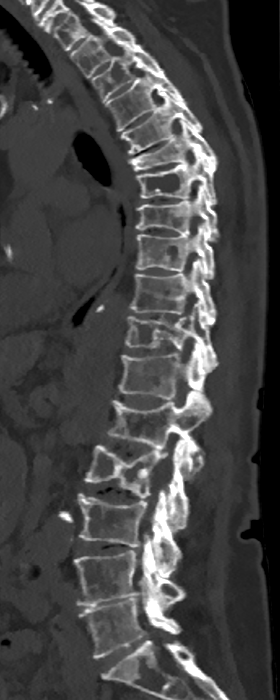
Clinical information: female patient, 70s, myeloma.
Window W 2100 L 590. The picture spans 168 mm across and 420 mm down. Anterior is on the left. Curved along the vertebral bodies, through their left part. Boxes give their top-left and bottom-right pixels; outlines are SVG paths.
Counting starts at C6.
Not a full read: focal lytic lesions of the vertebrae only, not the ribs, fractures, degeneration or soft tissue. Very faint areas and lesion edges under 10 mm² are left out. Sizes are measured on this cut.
Sagittal CT reformat of the spine, virtual monoenergetic reconstruction at 40 keV; non-contrast, dual-layer spectral CT.
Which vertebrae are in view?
The image shows C6 to L5.
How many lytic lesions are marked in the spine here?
17 focal osteolytic lesions.
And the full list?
- Focal osteolytic lesion, 10 x 6 mm, at x1=58 y1=29 x2=70 y2=44.
- Focal osteolytic lesion, 11 x 9 mm, at x1=80 y1=56 x2=96 y2=71.
- Focal osteolytic lesion, 8 x 6 mm, at x1=103 y1=82 x2=113 y2=94.
- Focal osteolytic lesion, 12 x 8 mm, at x1=111 y1=62 x2=123 y2=82.
- Focal osteolytic lesion, 15 x 12 mm, outline M124 98H128L131 102V104L127 107L130 110L134 107L136 108V110L132 113L131 118L121 120L119 117L121 115L116 111V108L112 103Z.
- Focal osteolytic lesion, 23 x 11 mm, at x1=142 y1=174 x2=180 y2=191.
- Focal osteolytic lesion, 9 x 7 mm, seen as 3 separate areas, of which the first was measured, x1=144 y1=208 x2=156 y2=219, x1=159 y1=208 x2=169 y2=222 and x1=172 y1=219 x2=180 y2=227.
- Focal osteolytic lesion, 9 x 6 mm, at x1=167 y1=246 x2=177 y2=260.
- Focal osteolytic lesion, 11 x 9 mm, at x1=137 y1=292 x2=153 y2=307.
- Focal osteolytic lesion, 15 x 10 mm, seen as 2 separate areas, of which the first was measured, x1=136 y1=323 x2=153 y2=343 and x1=159 y1=325 x2=166 y2=329.
- Focal osteolytic lesion, 6 x 4 mm, at x1=152 y1=377 x2=159 y2=385.
- Focal osteolytic lesion, 29 x 17 mm, outline M165 409L169 410L164 414L167 425L162 432L157 428L153 438L144 434L138 436L131 435L126 416L122 415H129L131 413L135 415L141 414L146 418L148 414L159 415L160 412Z.
- Focal osteolytic lesion, 6 x 5 mm, at x1=188 y1=417 x2=196 y2=424.
- Focal osteolytic lesion, 15 x 11 mm, seen as 2 separate areas, of which the first was measured, x1=94 y1=454 x2=112 y2=477 and x1=124 y1=463 x2=147 y2=482.
- Focal osteolytic lesion, 22 x 18 mm, at x1=89 y1=505 x2=120 y2=537.
- Focal osteolytic lesion, 27 x 16 mm, outline M89 559H96L99 561L101 564L102 575L104 577H109L117 586L118 589L114 594H110L108 597H105V594L99 591L97 587L94 588L96 591L93 594L90 592V588L84 577L85 567L83 564Z.
- Focal osteolytic lesion, 8 x 4 mm, at x1=164 y1=587 x2=175 y2=595.